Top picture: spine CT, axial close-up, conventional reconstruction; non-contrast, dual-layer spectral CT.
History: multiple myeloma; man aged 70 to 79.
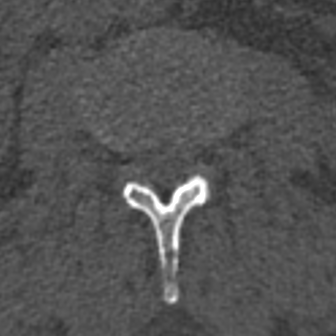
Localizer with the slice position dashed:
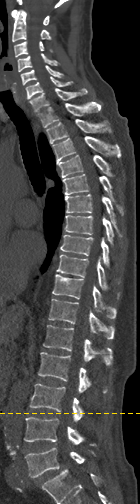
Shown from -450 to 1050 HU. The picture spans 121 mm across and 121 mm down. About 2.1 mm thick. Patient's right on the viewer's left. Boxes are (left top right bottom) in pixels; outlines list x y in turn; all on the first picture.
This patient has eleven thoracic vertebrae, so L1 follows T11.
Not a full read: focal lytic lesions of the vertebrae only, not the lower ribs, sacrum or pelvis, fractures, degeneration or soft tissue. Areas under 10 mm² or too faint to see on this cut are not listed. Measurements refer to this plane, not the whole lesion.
Level: L3.
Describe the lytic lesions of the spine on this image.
No lytic lesion was outlined on this cut.